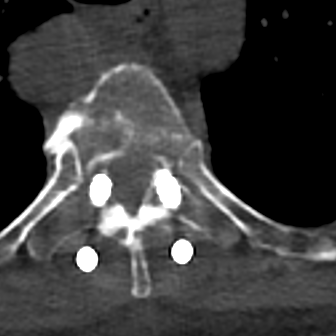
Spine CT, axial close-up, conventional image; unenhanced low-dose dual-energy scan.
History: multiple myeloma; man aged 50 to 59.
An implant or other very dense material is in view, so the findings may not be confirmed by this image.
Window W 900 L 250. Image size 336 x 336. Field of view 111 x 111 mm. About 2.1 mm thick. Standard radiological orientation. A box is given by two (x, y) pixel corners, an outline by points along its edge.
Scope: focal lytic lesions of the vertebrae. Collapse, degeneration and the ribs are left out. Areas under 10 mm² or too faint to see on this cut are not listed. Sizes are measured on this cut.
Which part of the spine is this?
Thoracic spine.
The slice cuts parts of T4 and T5.
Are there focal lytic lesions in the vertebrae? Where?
No lytic lesion is recorded on this cut.